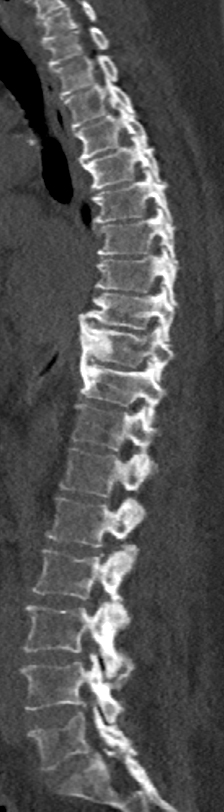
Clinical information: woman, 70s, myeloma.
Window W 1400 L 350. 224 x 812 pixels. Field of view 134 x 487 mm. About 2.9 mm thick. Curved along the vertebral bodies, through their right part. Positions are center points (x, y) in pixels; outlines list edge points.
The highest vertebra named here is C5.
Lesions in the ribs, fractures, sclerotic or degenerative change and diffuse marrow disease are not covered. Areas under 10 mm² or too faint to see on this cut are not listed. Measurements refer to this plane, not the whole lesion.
Sagittal reconstruction of a spine CT, conventional reconstruction; unenhanced low-dose dual-energy scan.
The image shows C5 to L5.
Recorded lesions:
Osteolytic lesion, 4 mm, at center (57, 19). 10 mm osteolytic lesion, at center (93, 103). Osteolytic lesion, 17 mm, at center (98, 131). Osteolytic lesion, 7 mm, in 2 parts (size of the first), center (124, 204) and center (114, 199). Osteolytic lesion, 6 mm, at center (133, 347). 7 mm osteolytic lesion, at center (102, 387). Osteolytic lesion, 12 mm, at center (61, 739).
Summary: seven osteolytic lesions. Largest: 17 mm.